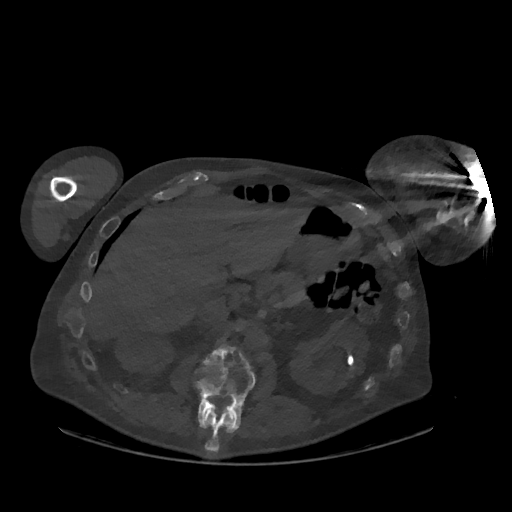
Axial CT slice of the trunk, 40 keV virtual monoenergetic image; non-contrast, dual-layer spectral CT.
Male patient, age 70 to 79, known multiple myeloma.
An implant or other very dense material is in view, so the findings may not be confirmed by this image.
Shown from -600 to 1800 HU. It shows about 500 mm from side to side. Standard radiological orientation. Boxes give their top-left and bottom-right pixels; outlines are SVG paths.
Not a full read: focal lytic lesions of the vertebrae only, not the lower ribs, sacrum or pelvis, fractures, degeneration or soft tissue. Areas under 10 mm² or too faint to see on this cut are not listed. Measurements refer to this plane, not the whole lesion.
The slice lies in the lumbar spine.
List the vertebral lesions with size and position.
Osteolytic lesion, 23 x 14 mm, in 2 parts (size of the first), x1=235 y1=372 x2=248 y2=393 and x1=224 y1=351 x2=240 y2=362.
In all, one osteolytic lesion on this image.